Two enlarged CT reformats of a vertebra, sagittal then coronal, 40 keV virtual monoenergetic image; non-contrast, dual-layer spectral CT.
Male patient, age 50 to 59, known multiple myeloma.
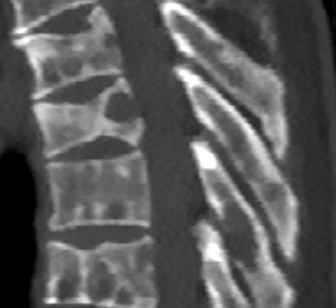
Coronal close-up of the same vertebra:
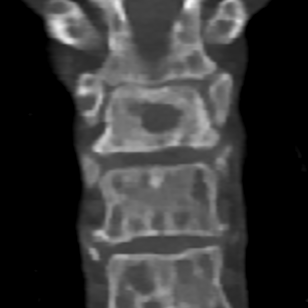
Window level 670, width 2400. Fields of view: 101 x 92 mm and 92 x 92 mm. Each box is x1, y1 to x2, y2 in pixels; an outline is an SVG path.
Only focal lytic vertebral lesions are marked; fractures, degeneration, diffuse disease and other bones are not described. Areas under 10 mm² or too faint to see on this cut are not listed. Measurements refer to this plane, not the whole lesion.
Thoracic spine.
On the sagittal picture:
Partly visible lytic lesion, at x1=23 y1=0 x2=52 y2=16. Lytic lesion, 11 x 7 mm, seen as 2 separate areas, of which the first was measured, x1=57 y1=39 x2=81 y2=74 and x1=43 y1=70 x2=58 y2=83. Lytic lesion, 11 x 9 mm, at x1=105 y1=92 x2=140 y2=124. Lytic lesion, 6 x 5 mm, at x1=107 y1=203 x2=123 y2=219. Lytic lesion, 13 x 9 mm, at x1=223 y1=226 x2=257 y2=266. Lytic lesion, 16 x 9 mm, seen as 2 separate areas, of which the first was measured, outline M94 262L104 263L114 291L127 292L129 302H119L113 291L107 297H94L100 276L95 271Z and x1=59 y1=270 x2=78 y2=300. Lytic lesion, 6 x 4 mm, at x1=137 y1=246 x2=156 y2=262.
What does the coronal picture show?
16 x 9 mm lytic lesion, at x1=128 y1=102 x2=182 y2=133. Lytic lesion, 9 x 4 mm, at x1=109 y1=207 x2=121 y2=235. Lytic lesion, 5 x 3 mm, at x1=154 y1=214 x2=163 y2=229. Lytic lesion, 5 x 4 mm, at x1=174 y1=212 x2=189 y2=227. Lytic lesion, 11 x 4 mm, at x1=193 y1=170 x2=208 y2=205. Lytic lesion, partly visible, at x1=115 y1=263 x2=153 y2=307. 7 x 5 mm lytic lesion, at x1=175 y1=260 x2=192 y2=282. 7 x 4 mm lytic lesion, at x1=200 y1=254 x2=212 y2=276.
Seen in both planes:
The lesion at x1=105 y1=92 x2=140 y2=124 (sagittal) is the one at x1=128 y1=102 x2=182 y2=133 (coronal): 11 mm front to back, 16 mm side to side, 10 mm tall.
Sagittal x1=107 y1=203 x2=123 y2=219 matches coronal x1=154 y1=214 x2=163 y2=229; AP 5 mm, transverse 3 mm, craniocaudal 5 mm.